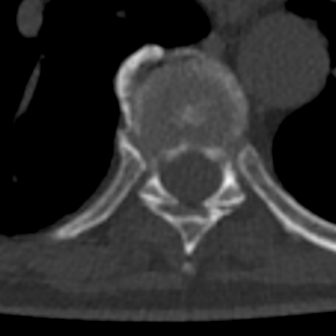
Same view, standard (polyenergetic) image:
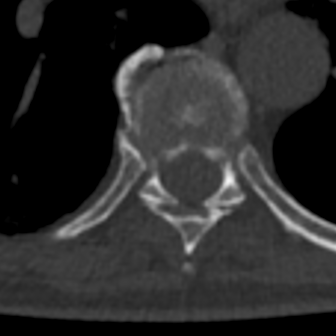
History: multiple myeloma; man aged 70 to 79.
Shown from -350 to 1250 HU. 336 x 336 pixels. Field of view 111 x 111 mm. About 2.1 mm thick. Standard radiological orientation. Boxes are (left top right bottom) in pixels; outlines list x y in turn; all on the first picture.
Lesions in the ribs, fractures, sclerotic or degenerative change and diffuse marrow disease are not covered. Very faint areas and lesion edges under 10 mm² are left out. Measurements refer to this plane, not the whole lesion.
First image: transverse CT image centered on the spine, monoenergetic 80 keV image; non-contrast, dual-layer spectral CT.
Thoracic spine.
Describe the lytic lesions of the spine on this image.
No focal lytic lesion is marked on this image.